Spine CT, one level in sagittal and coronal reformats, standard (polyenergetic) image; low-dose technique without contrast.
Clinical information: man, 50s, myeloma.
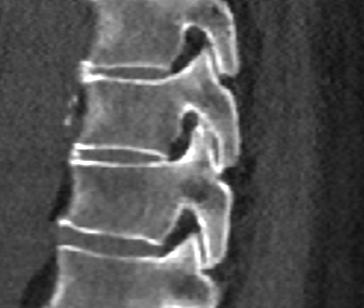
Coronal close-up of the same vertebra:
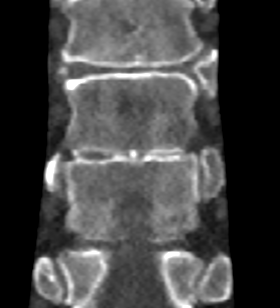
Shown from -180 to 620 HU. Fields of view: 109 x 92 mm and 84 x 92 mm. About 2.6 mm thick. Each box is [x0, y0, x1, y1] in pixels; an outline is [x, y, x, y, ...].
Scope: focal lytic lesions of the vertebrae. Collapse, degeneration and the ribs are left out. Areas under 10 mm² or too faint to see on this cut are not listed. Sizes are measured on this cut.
Thoracic spine.
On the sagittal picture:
0.6 x 0.5 cm lytic lesion, at [157, 125, 173, 142].
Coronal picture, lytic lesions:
Lytic lesion, 0.8 x 0.5 cm, at [162, 115, 185, 137].
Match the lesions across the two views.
Sagittal [157, 125, 173, 142] matches coronal [162, 115, 185, 137]; AP 5 mm, transverse 7 mm, craniocaudal 7 mm.